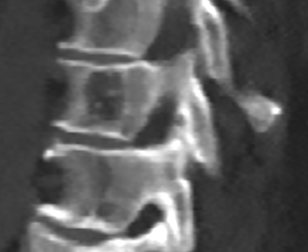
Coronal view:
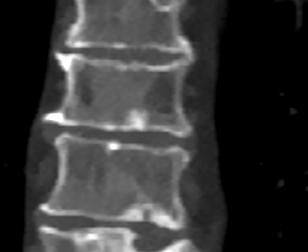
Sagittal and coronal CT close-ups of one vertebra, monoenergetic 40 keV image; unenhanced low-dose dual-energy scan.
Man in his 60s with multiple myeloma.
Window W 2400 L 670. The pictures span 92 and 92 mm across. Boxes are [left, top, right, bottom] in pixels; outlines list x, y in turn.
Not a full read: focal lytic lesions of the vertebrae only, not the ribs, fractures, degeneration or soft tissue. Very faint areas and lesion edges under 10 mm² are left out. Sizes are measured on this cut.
Region: thoracic spine.
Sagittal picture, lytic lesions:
15 x 9 mm osteolytic lesion, at [89, 72, 120, 119]. Osteolytic lesion, 10 x 6 mm, at [88, 162, 111, 195].
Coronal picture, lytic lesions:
Osteolytic lesion, 12 x 4 mm, at [78, 66, 93, 106]. 14 x 9 mm osteolytic lesion, at [143, 72, 175, 113]. 7 x 4 mm osteolytic lesion, at [155, 166, 171, 184].
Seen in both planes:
Sagittal [89, 72, 120, 119] matches coronal [143, 72, 175, 113].
Sagittal [88, 162, 111, 195] matches coronal [155, 166, 171, 184].